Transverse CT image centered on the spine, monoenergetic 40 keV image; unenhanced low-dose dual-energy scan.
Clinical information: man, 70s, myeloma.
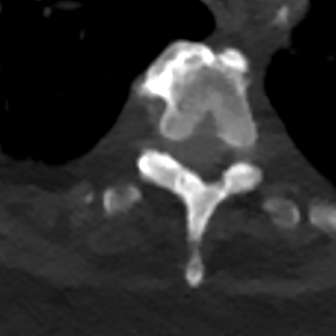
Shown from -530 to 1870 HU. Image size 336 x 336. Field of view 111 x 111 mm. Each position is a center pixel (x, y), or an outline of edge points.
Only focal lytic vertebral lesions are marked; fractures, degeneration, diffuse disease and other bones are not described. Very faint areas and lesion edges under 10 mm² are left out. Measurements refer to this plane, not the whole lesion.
Thoracic spine.
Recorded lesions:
No focal lytic lesion is marked on this image.